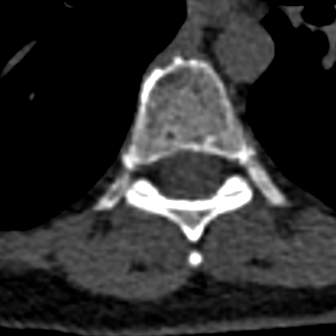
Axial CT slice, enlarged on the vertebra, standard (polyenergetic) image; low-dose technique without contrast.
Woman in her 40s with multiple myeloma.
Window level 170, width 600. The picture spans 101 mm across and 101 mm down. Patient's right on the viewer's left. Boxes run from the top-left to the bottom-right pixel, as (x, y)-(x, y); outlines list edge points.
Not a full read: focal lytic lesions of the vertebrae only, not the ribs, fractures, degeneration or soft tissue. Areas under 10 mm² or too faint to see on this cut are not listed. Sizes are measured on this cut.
Thoracic spine.
Levels in the slice: T7 and T8.
The vertebra's cross-section is at (129, 57)-(248, 238).
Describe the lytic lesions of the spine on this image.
- 9 x 5 mm osteolytic lesion, at (158, 70)-(186, 88).